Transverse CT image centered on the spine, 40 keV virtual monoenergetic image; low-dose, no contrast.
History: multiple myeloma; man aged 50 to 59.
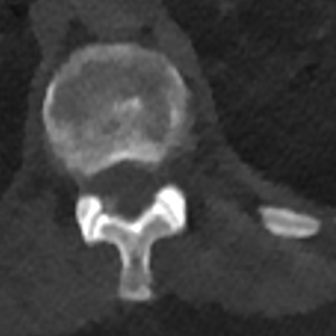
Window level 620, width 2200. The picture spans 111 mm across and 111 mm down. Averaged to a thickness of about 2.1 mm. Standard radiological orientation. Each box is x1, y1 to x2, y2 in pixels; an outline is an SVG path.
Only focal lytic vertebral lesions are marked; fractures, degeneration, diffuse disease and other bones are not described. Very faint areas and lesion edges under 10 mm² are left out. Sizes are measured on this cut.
Region: thoracic and lumbar spine.
Vertebra: x1=43 y1=46 x2=187 y2=239.
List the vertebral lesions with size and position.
No focal lytic lesion is marked on this image.